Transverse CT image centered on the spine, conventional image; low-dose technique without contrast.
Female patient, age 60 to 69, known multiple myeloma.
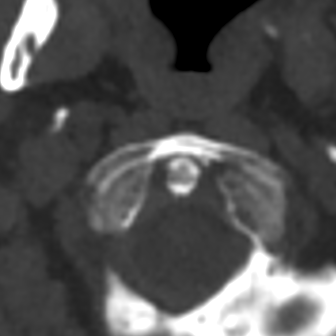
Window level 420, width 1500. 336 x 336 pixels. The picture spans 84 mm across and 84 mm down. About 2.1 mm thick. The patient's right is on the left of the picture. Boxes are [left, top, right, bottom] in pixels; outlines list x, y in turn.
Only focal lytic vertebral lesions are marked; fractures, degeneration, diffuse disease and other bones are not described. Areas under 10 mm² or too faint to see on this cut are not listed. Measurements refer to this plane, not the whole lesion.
Levels in the slice: C1 and C2.
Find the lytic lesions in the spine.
No focal lytic lesion is marked on this image.